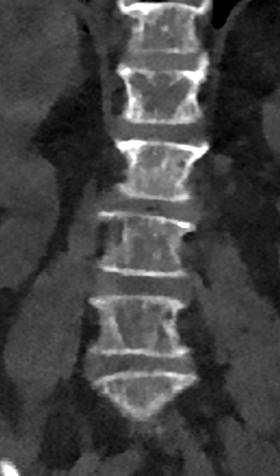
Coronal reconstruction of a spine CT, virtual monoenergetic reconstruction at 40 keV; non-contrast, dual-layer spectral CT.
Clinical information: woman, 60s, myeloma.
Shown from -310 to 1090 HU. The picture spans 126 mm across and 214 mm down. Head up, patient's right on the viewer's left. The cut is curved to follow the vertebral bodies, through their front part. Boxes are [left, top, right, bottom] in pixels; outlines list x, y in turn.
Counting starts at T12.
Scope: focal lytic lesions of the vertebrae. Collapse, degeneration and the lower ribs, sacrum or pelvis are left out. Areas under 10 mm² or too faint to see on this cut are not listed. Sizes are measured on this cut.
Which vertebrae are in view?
The image shows T12 to L5.
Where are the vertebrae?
T12: [118, 0, 208, 53]; L1: [118, 55, 208, 122]; L2: [116, 141, 207, 200]; L3: [101, 212, 193, 276]; L4: [92, 295, 186, 355]; L5: [95, 373, 193, 415]
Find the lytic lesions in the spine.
- 25 x 17 mm osteolytic lesion, outline [136, 73, 144, 75, 148, 82, 153, 85, 156, 84, 155, 76, 157, 75, 168, 75, 169, 81, 167, 83, 169, 85, 179, 81, 186, 83, 182, 86, 180, 93, 175, 96, 177, 99, 175, 99, 173, 94, 169, 96, 168, 110, 155, 109, 148, 111, 145, 107, 148, 98, 131, 83].
- 13 x 7 mm osteolytic lesion, at [109, 218, 123, 245].
- 26 x 21 mm osteolytic lesion, outline [132, 217, 140, 219, 137, 223, 139, 225, 142, 225, 147, 219, 147, 226, 153, 237, 159, 235, 166, 236, 165, 243, 168, 249, 161, 250, 159, 247, 153, 249, 147, 268, 130, 268, 118, 265, 127, 264, 131, 260, 133, 255, 130, 251, 133, 246, 133, 238, 140, 233, 136, 227, 129, 224, 129, 218].
- 20 x 12 mm osteolytic lesion, in 2 parts (size of the first), [116, 303, 143, 346] and [148, 306, 169, 318].